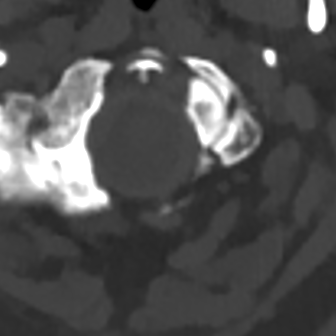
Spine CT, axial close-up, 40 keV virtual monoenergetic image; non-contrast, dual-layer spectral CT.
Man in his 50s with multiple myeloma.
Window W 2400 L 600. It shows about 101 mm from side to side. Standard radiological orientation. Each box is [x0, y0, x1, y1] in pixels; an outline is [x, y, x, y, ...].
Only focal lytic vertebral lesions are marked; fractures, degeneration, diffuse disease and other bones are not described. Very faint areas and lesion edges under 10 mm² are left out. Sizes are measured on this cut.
Level: C1.
The vertebra's cross-section is at [144, 47, 262, 163].
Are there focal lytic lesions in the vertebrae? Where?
No focal lytic lesion is marked on this image.